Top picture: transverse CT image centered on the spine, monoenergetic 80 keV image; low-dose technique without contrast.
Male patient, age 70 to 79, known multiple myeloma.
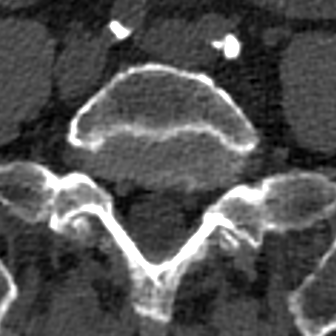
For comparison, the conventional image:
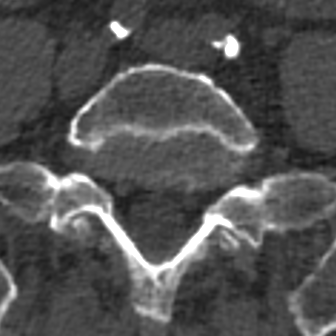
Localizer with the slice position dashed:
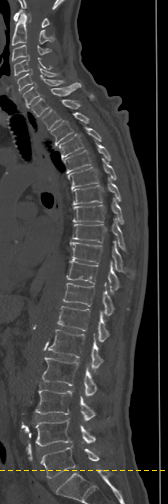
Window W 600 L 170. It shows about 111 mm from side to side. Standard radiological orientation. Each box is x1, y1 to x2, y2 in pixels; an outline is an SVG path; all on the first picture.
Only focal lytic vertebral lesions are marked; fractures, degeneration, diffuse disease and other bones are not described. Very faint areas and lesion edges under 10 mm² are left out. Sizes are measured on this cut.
This is L5.
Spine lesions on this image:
No lytic lesion is recorded on this cut.